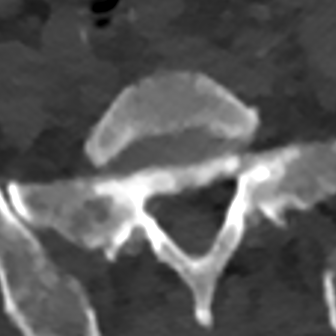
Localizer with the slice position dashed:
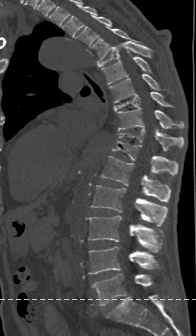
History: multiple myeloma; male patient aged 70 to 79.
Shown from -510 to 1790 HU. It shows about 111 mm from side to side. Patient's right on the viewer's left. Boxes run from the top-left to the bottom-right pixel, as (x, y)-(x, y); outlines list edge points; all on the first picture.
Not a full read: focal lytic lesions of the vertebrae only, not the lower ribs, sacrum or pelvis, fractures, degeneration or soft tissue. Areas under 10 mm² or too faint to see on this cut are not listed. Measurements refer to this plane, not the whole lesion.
First image: axial CT of the spine, zoomed in, 40 keV virtual monoenergetic image; unenhanced low-dose dual-energy scan.
This is L5.
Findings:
No focal lytic lesion is marked on this image.